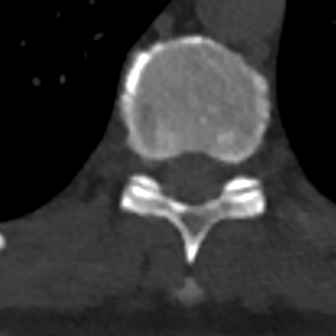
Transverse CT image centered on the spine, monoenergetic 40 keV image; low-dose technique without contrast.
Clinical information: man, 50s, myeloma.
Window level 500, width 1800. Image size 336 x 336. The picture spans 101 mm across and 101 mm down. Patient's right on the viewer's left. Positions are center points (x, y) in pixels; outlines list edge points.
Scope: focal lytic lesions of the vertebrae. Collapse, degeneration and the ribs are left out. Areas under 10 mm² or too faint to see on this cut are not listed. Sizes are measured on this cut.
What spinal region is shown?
Region: thoracic spine.
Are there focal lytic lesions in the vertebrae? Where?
No lytic lesion was outlined on this cut.